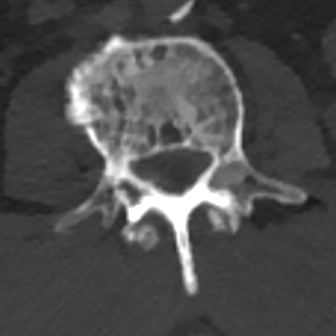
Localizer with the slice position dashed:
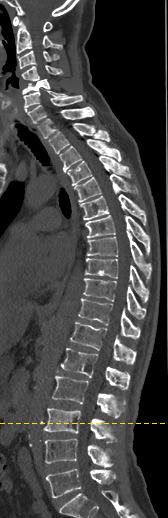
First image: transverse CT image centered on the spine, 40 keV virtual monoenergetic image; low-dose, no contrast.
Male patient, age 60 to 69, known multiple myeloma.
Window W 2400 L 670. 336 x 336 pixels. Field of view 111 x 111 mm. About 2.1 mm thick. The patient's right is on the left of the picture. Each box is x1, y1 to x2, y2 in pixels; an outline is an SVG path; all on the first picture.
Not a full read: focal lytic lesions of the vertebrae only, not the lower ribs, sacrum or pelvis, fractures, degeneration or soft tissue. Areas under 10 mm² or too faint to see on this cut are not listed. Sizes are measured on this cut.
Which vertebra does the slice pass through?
Levels in the slice: L2 and L3.
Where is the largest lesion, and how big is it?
8 mm focal lytic lesion, in 2 parts (size of the first), x1=159 y1=120 x2=182 y2=142 and x1=147 y1=125 x2=155 y2=145.
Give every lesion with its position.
6 mm focal lytic lesion, at x1=95 y1=190 x2=111 y2=204.
7 mm focal lytic lesion, at x1=115 y1=97 x2=125 y2=115.
7 mm focal lytic lesion, at x1=122 y1=183 x2=139 y2=195.
8 mm focal lytic lesion, in 2 parts (size of the first), x1=159 y1=120 x2=182 y2=142 and x1=147 y1=125 x2=155 y2=145.
6 mm focal lytic lesion, at x1=150 y1=45 x2=166 y2=59.